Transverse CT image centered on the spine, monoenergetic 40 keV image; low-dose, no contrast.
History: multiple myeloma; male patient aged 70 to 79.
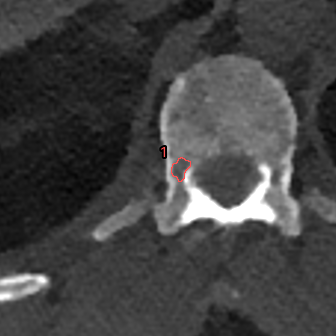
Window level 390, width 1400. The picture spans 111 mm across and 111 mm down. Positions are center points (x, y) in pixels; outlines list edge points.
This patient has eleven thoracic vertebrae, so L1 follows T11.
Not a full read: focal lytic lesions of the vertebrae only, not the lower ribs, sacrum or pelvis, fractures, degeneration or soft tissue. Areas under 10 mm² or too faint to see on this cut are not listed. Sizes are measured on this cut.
Lumbar spine.
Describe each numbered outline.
1. 7 mm osteolytic lesion, at center (180, 169).